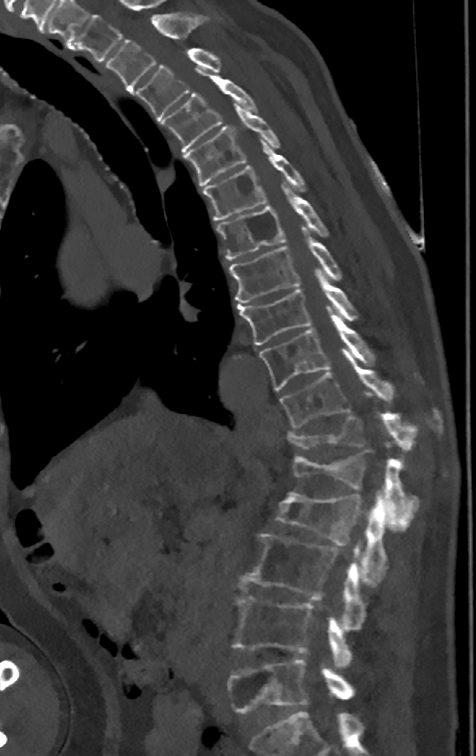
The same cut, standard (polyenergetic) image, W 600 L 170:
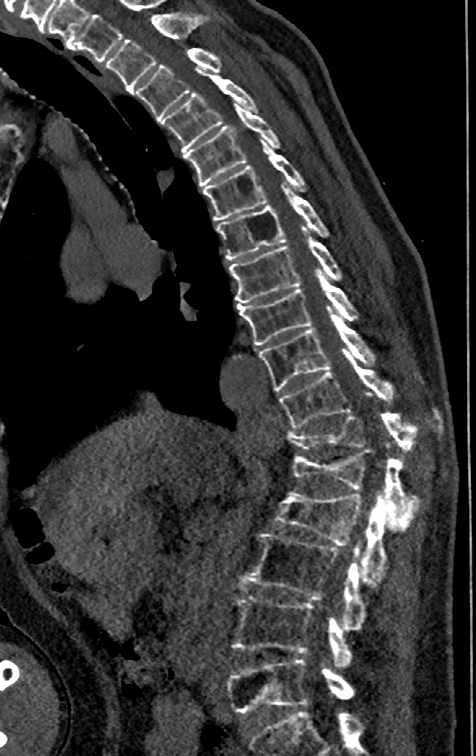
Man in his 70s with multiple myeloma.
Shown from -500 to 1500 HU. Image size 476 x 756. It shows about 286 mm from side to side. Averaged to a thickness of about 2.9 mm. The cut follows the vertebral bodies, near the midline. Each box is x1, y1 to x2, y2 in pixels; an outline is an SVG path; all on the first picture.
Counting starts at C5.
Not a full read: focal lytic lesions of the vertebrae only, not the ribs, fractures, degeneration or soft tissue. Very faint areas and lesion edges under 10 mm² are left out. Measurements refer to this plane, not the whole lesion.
First image: sagittal reconstruction of a spine CT, virtual monoenergetic reconstruction at 40 keV; low-dose technique without contrast.
Levels shown: C5 to L5.
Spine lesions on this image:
| Finding | Size | Location |
|---|---|---|
| osteolytic lesion | 5 x 3 mm | x1=60 y1=24 x2=65 y2=29 |
| osteolytic lesion | 9 x 5 mm | x1=88 y1=30 x2=101 y2=38 |
| osteolytic lesion | 13 x 8 mm | x1=143 y1=87 x2=161 y2=104 |
| osteolytic lesion | 10 x 7 mm | seen as 2 separate areas, of which the first was measured, x1=182 y1=126 x2=194 y2=140 and x1=172 y1=114 x2=185 y2=123 |
| osteolytic lesion | 9 x 6 mm | x1=224 y1=150 x2=237 y2=160 |
| osteolytic lesion | 13 x 9 mm | seen as 2 separate areas, of which the first was measured, x1=237 y1=176 x2=252 y2=195 and x1=211 y1=189 x2=221 y2=202 |
| osteolytic lesion | 22 x 17 mm | seen as 2 separate areas, of which the first was measured, x1=244 y1=213 x2=277 y2=240 and x1=225 y1=226 x2=238 y2=251 |
| osteolytic lesion | 7 x 4 mm | x1=242 y1=267 x2=251 y2=275 |
| osteolytic lesion | 16 x 11 mm | seen as 2 separate areas, of which the first was measured, x1=252 y1=312 x2=272 y2=338 and x1=273 y1=316 x2=287 y2=327 |
| osteolytic lesion | 20 x 13 mm | seen as 2 separate areas, of which the first was measured, outline M271 351H276L281 356L283 360V365L287 370L289 369L290 365L293 369V371L287 373L279 383H276V378L270 364Z and x1=287 y1=345 x2=296 y2=356 |
| osteolytic lesion | 14 x 8 mm | x1=299 y1=395 x2=322 y2=409 |
| osteolytic lesion | 8 x 4 mm | x1=347 y1=467 x2=358 y2=474 |
| osteolytic lesion | 12 x 7 mm | x1=287 y1=503 x2=301 y2=518 |
| osteolytic lesion | 37 x 23 mm | outline M274 544H283L289 553L291 551H316L320 554L313 556L311 561L314 563H304L297 566L300 574L296 580L306 583L272 581L271 577H263L266 557Z |
| osteolytic lesion | 29 x 14 mm | outline M259 672H270L271 674L267 677V681L262 685L249 703L242 706L236 705L234 702L235 697L232 693L235 685L242 678L249 677Z |
| osteolytic lesion | 10 x 6 mm | x1=289 y1=676 x2=298 y2=692 |